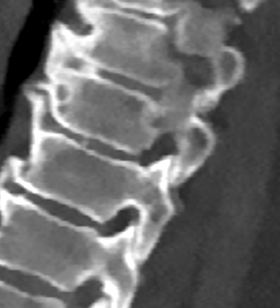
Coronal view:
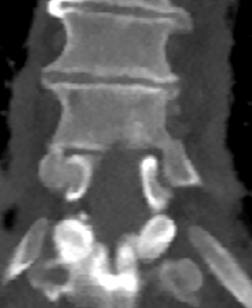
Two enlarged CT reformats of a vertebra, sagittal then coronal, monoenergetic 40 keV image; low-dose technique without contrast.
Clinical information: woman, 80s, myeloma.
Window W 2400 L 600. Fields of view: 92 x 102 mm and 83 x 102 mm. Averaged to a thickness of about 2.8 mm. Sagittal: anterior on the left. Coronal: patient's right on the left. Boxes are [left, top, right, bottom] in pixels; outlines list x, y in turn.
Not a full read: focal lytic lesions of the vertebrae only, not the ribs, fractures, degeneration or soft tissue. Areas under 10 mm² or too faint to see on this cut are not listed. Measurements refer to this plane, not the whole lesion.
Thoracic spine.
The pictures are centered on T9. Also in view: T7, T8, T10, T11 and T12.
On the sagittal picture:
Lytic lesion, 6 mm, at [123, 97, 141, 113].
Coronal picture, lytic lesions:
- Lytic lesion, 6 mm, at [67, 91, 80, 107].
- Lytic lesion, 8 mm, at [44, 266, 69, 283].
- Lytic lesion, 8 mm, at [140, 257, 161, 268].
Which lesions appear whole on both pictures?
The lesion at [123, 97, 141, 113] (sagittal) is the one at [67, 91, 80, 107] (coronal): 6 mm front to back, 4 mm side to side, 5 mm tall.